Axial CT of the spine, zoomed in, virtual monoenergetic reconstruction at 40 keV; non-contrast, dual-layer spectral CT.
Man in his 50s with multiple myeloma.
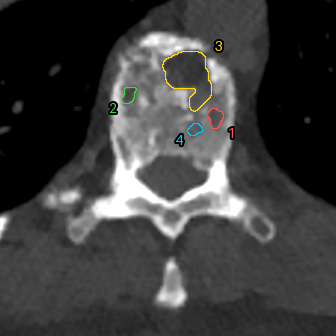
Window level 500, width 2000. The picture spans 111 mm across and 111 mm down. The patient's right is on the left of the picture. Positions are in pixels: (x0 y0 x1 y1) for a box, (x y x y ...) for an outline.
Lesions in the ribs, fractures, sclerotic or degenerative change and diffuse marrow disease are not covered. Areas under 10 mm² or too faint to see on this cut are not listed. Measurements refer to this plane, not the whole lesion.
Thoracic spine.
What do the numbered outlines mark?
1. Focal osteolytic lesion, 6 by 5 mm, at (208 109 222 127).
2. 6 by 4 mm focal osteolytic lesion, at (122 88 135 102).
3. 20 by 14 mm focal osteolytic lesion, at (163 52 210 110).
4. 4 by 3 mm focal osteolytic lesion, at (188 124 201 134).